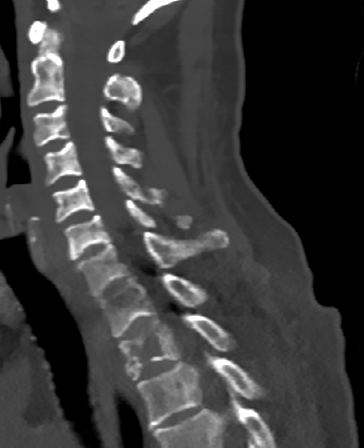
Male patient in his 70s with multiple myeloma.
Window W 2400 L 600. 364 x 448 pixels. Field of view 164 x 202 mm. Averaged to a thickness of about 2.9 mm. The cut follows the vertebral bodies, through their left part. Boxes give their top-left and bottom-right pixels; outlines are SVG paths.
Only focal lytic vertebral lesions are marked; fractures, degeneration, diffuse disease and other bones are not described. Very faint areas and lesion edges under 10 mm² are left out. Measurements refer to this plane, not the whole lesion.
Spine CT, sagittal reformat, 40 keV virtual monoenergetic image; unenhanced low-dose dual-energy scan.
Vertebrae in view: C1 to T4.
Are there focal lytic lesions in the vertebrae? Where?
| Finding | Size | Location |
|---|---|---|
| focal osteolytic lesion | 0.5 x 0.3 cm | x1=38 y1=68 x2=45 y2=77 |
| focal osteolytic lesion | 0.8 x 0.6 cm | x1=108 y1=294 x2=123 y2=307 |
| focal osteolytic lesion | 1.4 x 1.0 cm | outline M150 335L156 337L161 354L151 356L147 361H141V358L131 348V345L138 347L142 345Z |